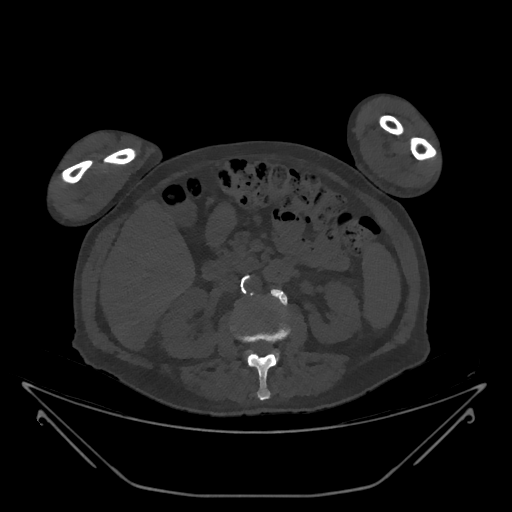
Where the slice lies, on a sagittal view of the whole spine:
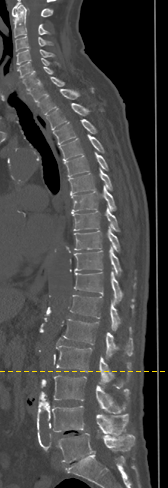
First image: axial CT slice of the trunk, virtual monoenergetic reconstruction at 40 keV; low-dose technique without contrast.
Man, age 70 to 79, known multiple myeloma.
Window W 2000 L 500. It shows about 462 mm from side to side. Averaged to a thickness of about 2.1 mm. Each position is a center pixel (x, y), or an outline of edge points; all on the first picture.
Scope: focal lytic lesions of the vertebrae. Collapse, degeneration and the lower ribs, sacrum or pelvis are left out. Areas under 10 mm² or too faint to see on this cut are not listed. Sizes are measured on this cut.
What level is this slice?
Levels in the slice: L2 and L3.
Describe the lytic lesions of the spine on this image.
No lytic lesion is recorded on this cut.